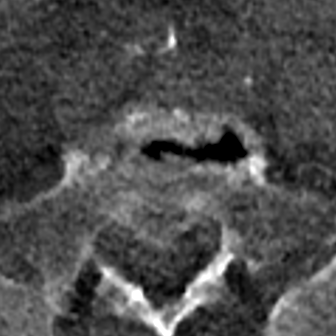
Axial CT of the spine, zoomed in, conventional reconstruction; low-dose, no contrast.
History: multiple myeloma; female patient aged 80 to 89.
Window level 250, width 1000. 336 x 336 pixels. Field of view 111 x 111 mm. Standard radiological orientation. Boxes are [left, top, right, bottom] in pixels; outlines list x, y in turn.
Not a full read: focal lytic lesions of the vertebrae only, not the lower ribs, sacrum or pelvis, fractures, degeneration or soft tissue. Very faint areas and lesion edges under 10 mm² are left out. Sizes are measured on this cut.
The slice lies in the lumbar spine.
The vertebra's cross-section is at [124, 110, 225, 143].
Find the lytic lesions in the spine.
No lytic lesion was outlined on this cut.